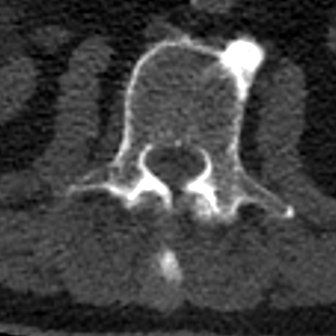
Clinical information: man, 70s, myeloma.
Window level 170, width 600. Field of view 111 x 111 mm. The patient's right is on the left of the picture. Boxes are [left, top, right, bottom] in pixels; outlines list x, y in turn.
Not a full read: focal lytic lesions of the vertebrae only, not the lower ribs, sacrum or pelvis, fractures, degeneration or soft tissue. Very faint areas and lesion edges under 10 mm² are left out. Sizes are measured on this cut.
Spine CT, axial close-up, 120 keV virtual monoenergetic image; low-dose, no contrast.
Lumbar spine.
The slice cuts parts of L1 and L2.
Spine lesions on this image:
12 mm osteolytic lesion, at [178, 49, 215, 68].